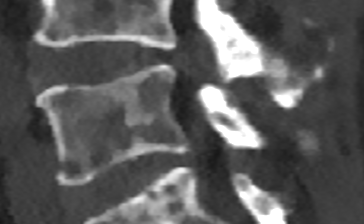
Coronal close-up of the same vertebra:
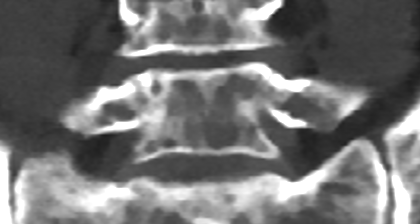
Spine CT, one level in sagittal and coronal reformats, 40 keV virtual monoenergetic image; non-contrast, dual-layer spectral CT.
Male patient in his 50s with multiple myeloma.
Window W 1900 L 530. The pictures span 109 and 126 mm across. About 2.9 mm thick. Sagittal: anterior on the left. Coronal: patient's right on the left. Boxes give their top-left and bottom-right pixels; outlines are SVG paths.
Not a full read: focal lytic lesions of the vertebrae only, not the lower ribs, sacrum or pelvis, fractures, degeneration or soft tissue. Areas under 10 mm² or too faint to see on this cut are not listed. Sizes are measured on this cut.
Lumbar spine.
The pictures are centered on L5. Neighbors in view: L4.
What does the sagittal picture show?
- Focal lytic lesion, partly visible, at x1=92 y1=0 x2=115 y2=19.
- Focal lytic lesion, 8 x 5 mm, at x1=58 y1=89 x2=80 y2=110.
- Focal lytic lesion, 6 x 4 mm, at x1=62 y1=161 x2=80 y2=176.
- Focal lytic lesion, 34 x 20 mm, outline M153 73L168 82V93L161 98L162 123L175 133L176 141L151 142L136 133L130 145L123 150L109 141L110 159L91 166V144L97 138L100 120L111 109H123L124 123L129 127L153 123L155 114L145 112L138 97V86Z.
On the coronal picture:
- Focal lytic lesion, 22 x 9 mm, at x1=158 y1=16 x2=229 y2=45.
- Focal lytic lesion, 9 x 4 mm, at x1=107 y1=104 x2=134 y2=119.
- Focal lytic lesion, 27 x 22 mm, seen as 2 separate areas, of which the first was measured, outline M232 74L255 80L263 92V95L254 93L250 97L237 91L232 93L229 100L234 108L231 116L241 127L238 139L231 145L218 148L210 146L203 137L187 139L183 125L201 121L196 111L184 110L186 100L173 82H193L207 114L214 106L215 91Z and x1=279 y1=94 x2=324 y2=117.